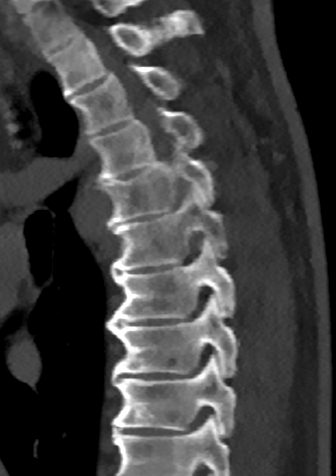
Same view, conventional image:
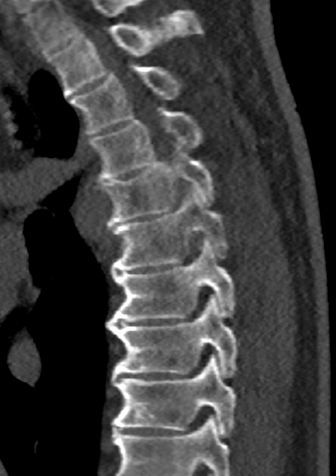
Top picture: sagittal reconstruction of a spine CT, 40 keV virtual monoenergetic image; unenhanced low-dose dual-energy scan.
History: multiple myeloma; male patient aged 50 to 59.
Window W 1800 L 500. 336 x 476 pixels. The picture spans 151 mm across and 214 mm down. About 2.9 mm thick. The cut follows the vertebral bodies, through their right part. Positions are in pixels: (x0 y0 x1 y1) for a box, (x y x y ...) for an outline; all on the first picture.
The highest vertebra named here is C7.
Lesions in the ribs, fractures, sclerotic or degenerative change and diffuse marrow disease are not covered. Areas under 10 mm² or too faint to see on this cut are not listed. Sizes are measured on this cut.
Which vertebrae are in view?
Vertebrae in view: C7 to T10.
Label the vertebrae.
C7: (12 0 37 12)
T1: (25 0 143 53)
T2: (47 10 202 96)
T3: (70 65 180 133)
T4: (91 108 202 180)
T5: (103 146 213 224)
T6: (112 193 226 269)
T7: (109 241 235 324)
T8: (108 295 237 376)
T9: (114 355 235 435)
T10: (113 417 228 475)
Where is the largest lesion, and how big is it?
1.0 x 0.6 cm focal osteolytic lesion, at (146 386 168 399).
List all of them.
- 0.6 x 0.4 cm focal osteolytic lesion, at (45 2 57 11).
- 0.8 x 0.7 cm focal osteolytic lesion, at (99 93 113 110).
- 0.8 x 0.6 cm focal osteolytic lesion, at (160 279 176 292).
- 1.0 x 0.6 cm focal osteolytic lesion, at (146 386 168 399).
- 0.4 x 0.4 cm focal osteolytic lesion, at (167 412 176 421).